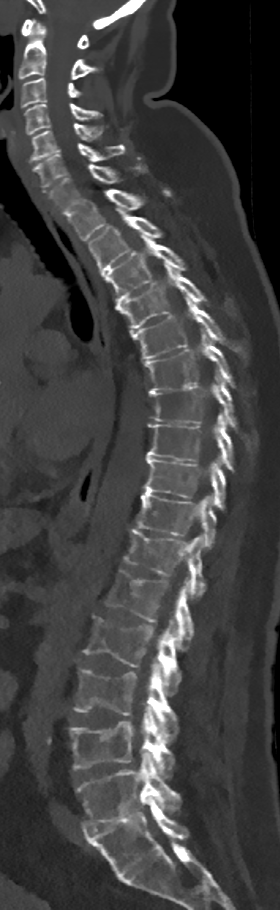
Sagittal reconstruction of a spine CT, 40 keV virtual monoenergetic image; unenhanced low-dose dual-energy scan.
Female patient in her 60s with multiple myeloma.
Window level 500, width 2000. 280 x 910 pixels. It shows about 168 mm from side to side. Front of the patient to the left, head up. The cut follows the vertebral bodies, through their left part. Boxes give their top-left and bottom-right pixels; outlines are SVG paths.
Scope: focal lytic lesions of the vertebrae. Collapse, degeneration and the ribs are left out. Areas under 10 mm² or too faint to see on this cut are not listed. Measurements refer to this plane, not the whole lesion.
Levels shown: C1 to L5.
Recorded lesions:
Focal osteolytic lesion, 9 by 4 mm, at x1=44 y1=165 x2=51 y2=178. Focal osteolytic lesion, 7 by 6 mm, at x1=64 y1=183 x2=74 y2=194. Focal osteolytic lesion, 13 by 9 mm, at x1=130 y1=303 x2=149 y2=318. Focal osteolytic lesion, 20 by 14 mm, at x1=160 y1=393 x2=182 y2=417. Focal osteolytic lesion, 16 by 11 mm, at x1=78 y1=734 x2=98 y2=754. 13 by 9 mm focal osteolytic lesion, at x1=110 y1=735 x2=125 y2=756. Focal osteolytic lesion, 21 by 18 mm, outline M112 779H116V786L121 797L116 807L113 808V806L109 802V797L112 795V791H109L105 794L103 796V799H100L92 803V798L98 793L97 791H92V785H96L102 788Z. 9 by 6 mm focal osteolytic lesion, at x1=137 y1=838 x2=150 y2=848.
Total: eight focal osteolytic lesions.